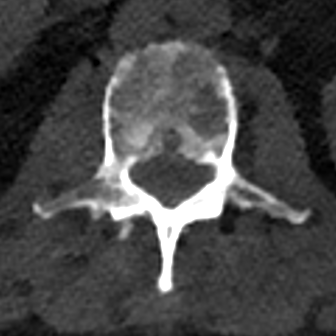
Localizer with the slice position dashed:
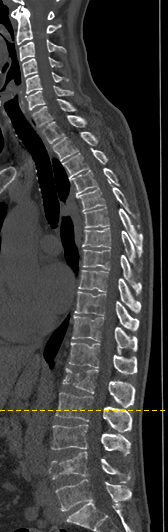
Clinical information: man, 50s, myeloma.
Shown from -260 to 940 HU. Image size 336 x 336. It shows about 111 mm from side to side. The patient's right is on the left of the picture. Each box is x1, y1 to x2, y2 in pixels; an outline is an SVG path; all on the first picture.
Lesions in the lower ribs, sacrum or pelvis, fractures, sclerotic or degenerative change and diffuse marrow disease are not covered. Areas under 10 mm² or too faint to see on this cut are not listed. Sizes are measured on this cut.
Top picture: spine CT, axial close-up, 40 keV virtual monoenergetic image; low-dose, no contrast.
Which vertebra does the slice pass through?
Level: L2.
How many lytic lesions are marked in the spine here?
Three lytic lesions.
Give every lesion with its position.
10 x 5 mm lytic lesion, at x1=77 y1=179 x2=102 y2=198.
12 x 8 mm lytic lesion, outline M170 127L179 132L185 141L177 147L180 159H173L171 163L164 159L159 138V130Z.
19 x 11 mm lytic lesion, outline M204 80L214 86V93L217 97H225V115L222 121L227 124L228 128L224 133H217L213 136L199 133L193 119L198 112V88L203 85Z.